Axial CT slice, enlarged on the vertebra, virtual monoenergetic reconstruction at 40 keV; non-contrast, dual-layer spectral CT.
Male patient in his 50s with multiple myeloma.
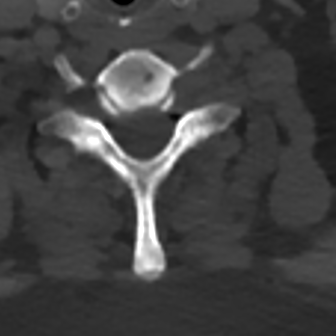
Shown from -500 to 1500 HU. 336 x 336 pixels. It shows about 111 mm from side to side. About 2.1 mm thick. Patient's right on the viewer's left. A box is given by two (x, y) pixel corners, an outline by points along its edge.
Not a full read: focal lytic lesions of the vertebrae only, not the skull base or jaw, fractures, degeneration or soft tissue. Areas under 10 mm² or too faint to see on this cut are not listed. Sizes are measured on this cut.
The slice lies in the cervical spine.
Lesions:
No focal lytic lesion is marked on this image.